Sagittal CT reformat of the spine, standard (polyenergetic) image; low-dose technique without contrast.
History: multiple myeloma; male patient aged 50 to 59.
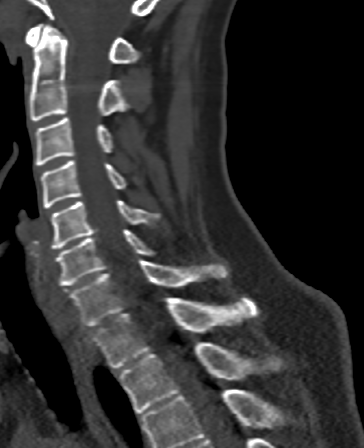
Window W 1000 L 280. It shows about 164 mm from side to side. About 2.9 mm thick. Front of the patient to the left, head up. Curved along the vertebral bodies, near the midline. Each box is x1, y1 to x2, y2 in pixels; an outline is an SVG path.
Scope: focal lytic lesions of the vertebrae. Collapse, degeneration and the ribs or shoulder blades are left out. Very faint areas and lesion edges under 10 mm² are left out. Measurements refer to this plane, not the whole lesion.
The image shows C1 to T4.
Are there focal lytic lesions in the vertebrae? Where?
9 x 4 mm osteolytic lesion, at x1=39 y1=71 x2=58 y2=80. 4 x 3 mm osteolytic lesion, at x1=83 y1=250 x2=92 y2=256. 10 x 7 mm osteolytic lesion, at x1=102 y1=317 x2=121 y2=335; about 100 HU inside.
Summary: three osteolytic lesions.